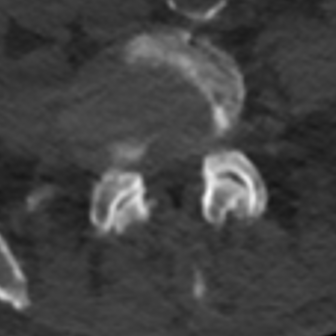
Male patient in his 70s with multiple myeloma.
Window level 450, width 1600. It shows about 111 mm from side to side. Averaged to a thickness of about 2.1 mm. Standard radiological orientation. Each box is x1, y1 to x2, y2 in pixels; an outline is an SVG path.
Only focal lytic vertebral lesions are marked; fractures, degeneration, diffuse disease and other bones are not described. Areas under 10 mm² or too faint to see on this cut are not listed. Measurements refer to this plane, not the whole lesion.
Spine CT, axial close-up, standard (polyenergetic) image; low-dose technique without contrast.
Region: lumbar spine.
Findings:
No focal lytic lesion is marked on this image.